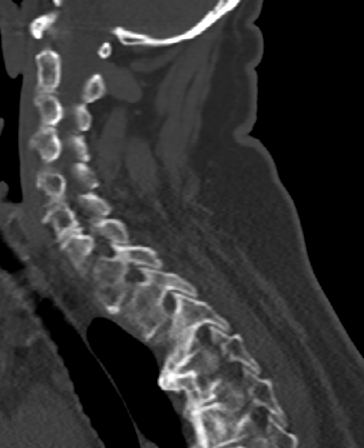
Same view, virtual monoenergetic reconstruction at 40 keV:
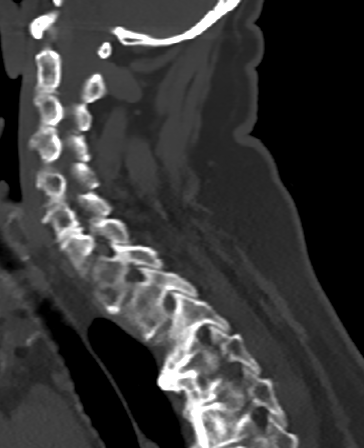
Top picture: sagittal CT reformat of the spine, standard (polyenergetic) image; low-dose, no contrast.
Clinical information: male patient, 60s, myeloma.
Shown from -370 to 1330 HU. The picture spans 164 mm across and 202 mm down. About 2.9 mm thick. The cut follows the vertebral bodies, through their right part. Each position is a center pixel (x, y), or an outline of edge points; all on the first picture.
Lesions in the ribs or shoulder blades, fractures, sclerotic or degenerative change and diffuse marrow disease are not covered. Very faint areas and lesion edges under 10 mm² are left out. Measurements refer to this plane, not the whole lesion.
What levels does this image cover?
The image shows C1 to T6.
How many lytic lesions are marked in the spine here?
Four osteolytic lesions.
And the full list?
- 6 x 3 mm osteolytic lesion, at center (47, 70).
- 4 x 3 mm osteolytic lesion, at center (54, 182).
- 6 x 5 mm osteolytic lesion, at center (64, 220).
- 7 x 6 mm osteolytic lesion, at center (110, 295).